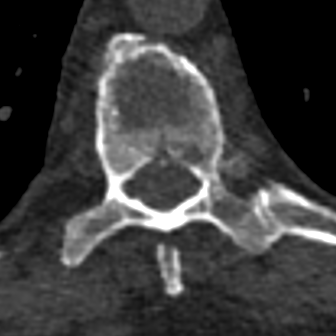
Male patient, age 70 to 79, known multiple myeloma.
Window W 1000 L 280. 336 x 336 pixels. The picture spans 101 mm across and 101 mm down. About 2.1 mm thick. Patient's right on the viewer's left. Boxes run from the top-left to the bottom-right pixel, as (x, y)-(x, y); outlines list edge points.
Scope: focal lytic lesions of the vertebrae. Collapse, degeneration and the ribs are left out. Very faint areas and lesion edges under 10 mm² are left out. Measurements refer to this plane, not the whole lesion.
Axial CT of the spine, zoomed in, conventional image; low-dose, no contrast.
Region: thoracic spine.
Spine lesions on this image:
2.4 x 2.1 cm focal lytic lesion, outline (144, 56) (156, 66) (171, 69) (189, 80) (189, 106) (180, 109) (176, 122) (160, 117) (151, 127) (127, 130) (122, 126) (115, 92) (126, 63). 0.6 x 0.5 cm focal lytic lesion, at (184, 147)-(202, 163). Focal lytic lesion, 0.8 x 0.5 cm, at (214, 203)-(238, 218).
Summary: three focal lytic lesions. The largest measures 2.4 x 2.1 cm.